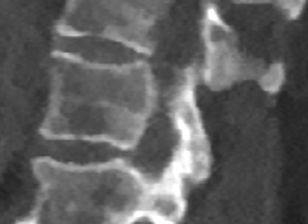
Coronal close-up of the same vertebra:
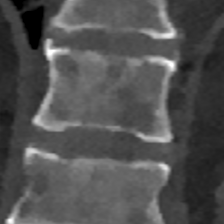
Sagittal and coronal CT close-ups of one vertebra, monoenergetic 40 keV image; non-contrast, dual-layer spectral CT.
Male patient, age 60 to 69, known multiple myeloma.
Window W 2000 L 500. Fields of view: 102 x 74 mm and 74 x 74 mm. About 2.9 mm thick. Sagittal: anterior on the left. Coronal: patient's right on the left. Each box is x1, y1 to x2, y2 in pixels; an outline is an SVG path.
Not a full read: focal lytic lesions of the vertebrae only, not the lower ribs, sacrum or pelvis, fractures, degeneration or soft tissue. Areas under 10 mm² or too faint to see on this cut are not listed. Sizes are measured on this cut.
Thoracic and lumbar spine.
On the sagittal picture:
13 x 10 mm lytic lesion, in 2 parts (size of the first), x1=66 y1=104 x2=103 y2=133 and x1=64 y1=83 x2=81 y2=93.
Partly shown lytic lesion, at x1=75 y1=211 x2=102 y2=223.
8 x 6 mm lytic lesion, at x1=92 y1=184 x2=112 y2=206.
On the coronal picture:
19 x 12 mm lytic lesion, at x1=116 y1=84 x2=153 y2=134.
5 x 3 mm lytic lesion, at x1=21 y1=201 x2=31 y2=213.
6 x 4 mm lytic lesion, at x1=35 y1=174 x2=47 y2=193.
Partly shown lytic lesion, at x1=128 y1=213 x2=147 y2=223.